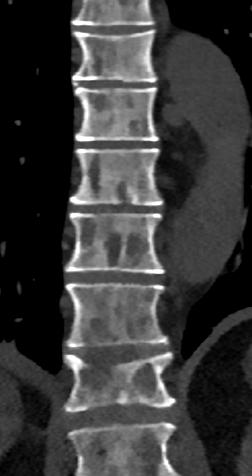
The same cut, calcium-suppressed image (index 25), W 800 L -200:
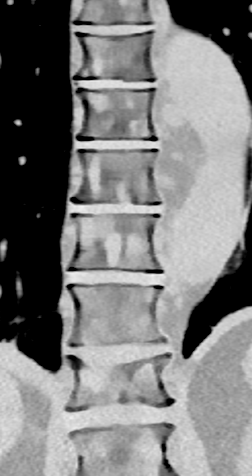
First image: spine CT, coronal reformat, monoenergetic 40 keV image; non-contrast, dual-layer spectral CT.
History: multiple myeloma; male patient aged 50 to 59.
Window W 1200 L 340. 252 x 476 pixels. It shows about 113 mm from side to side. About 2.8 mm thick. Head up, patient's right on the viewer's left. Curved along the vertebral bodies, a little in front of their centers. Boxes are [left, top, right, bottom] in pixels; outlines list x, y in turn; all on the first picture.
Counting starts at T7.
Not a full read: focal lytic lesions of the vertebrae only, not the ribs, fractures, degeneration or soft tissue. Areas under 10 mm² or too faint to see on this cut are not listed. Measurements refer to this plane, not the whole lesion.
The image shows T7 to L2.
Spine lesions on this image:
| Finding | Size | Location |
|---|---|---|
| osteolytic lesion | 8 x 4 mm | [92, 56, 101, 74] |
| osteolytic lesion | 10 x 8 mm | [90, 94, 108, 111] |
| osteolytic lesion | 10 x 8 mm | [129, 117, 147, 135] |
| osteolytic lesion | 17 x 7 mm | outline [96, 155, 97, 166, 99, 168, 99, 179, 97, 181, 99, 192, 94, 191, 89, 176, 84, 173, 84, 170, 90, 167, 90, 162] |
| osteolytic lesion | 11 x 6 mm | [115, 181, 129, 203] |
| osteolytic lesion | 16 x 8 mm | in 2 parts (size of the first), [104, 232, 122, 266] and [82, 218, 93, 248] |
| osteolytic lesion | 16 x 10 mm | [127, 233, 149, 267] |
| osteolytic lesion | 9 x 6 mm | [90, 318, 103, 336] |
| osteolytic lesion | 6 x 3 mm | in 2 parts (size of the first), [139, 314, 150, 325] and [127, 323, 132, 336] |
| osteolytic lesion | 15 x 11 mm | in 2 parts (size of the first), [80, 367, 112, 391] and [133, 363, 155, 397] |
| osteolytic lesion | 13 x 8 mm | [86, 441, 106, 465] |
| osteolytic lesion | partly shown | [141, 429, 161, 475] |